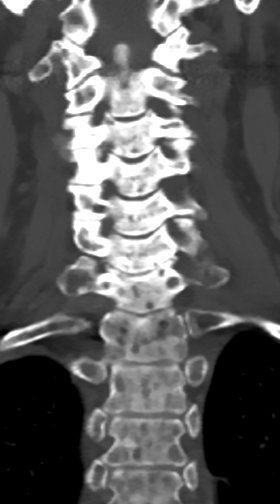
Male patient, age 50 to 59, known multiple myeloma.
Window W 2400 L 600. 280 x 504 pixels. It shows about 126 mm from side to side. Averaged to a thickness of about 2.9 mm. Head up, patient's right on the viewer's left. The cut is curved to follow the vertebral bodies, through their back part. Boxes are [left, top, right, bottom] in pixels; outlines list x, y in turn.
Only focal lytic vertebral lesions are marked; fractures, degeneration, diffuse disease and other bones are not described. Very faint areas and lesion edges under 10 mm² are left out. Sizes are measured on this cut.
Spine CT, coronal reformat, 40 keV virtual monoenergetic image; non-contrast, dual-layer spectral CT.
The image shows C1 to T4.
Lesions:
5 by 3 mm focal osteolytic lesion, at [167, 278, 177, 286]. Focal osteolytic lesion, 9 by 4 mm, at [156, 321, 168, 338]. Focal osteolytic lesion, 5 by 3 mm, at [116, 378, 123, 387]. 7 by 5 mm focal osteolytic lesion, at [169, 446, 180, 459].
In all, four focal osteolytic lesions on this image. The largest measures 9 by 4 mm.